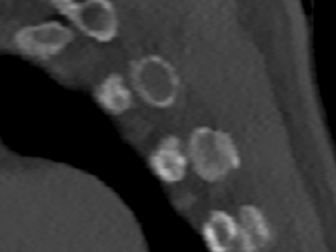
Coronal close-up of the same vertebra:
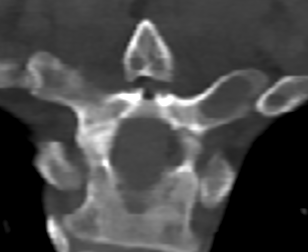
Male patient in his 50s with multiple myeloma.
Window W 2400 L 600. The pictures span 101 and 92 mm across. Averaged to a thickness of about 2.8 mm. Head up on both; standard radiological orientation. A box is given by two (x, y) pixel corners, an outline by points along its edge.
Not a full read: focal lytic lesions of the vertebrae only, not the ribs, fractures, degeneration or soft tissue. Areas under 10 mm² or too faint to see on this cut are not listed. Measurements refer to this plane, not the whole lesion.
Spine CT, one level in sagittal and coronal reformats, monoenergetic 40 keV image; unenhanced low-dose dual-energy scan.
Thoracic spine.
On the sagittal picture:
- 8 mm focal osteolytic lesion, at (83, 3)-(101, 27).
- 12 mm focal osteolytic lesion, at (141, 61)-(171, 99).
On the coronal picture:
- 17 mm focal osteolytic lesion, at (201, 76)-(249, 117).
- 7 mm focal osteolytic lesion, at (84, 210)-(95, 231).
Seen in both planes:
Sagittal (141, 61)-(171, 99) matches coronal (201, 76)-(249, 117); AP 9 mm, transverse 14 mm, craniocaudal 12 mm.